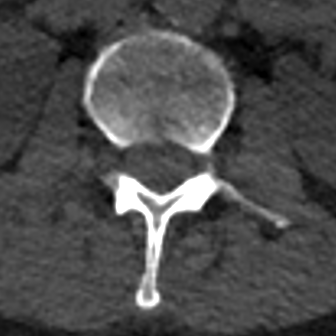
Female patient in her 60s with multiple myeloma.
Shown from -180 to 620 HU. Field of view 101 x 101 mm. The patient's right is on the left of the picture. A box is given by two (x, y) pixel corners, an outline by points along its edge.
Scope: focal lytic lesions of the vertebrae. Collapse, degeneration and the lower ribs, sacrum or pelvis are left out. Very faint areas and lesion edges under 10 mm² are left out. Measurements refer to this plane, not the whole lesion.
Transverse CT image centered on the spine, conventional image; low-dose, no contrast.
The slice lies in the lumbar spine.
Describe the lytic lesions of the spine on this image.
No lytic lesion was outlined on this cut.